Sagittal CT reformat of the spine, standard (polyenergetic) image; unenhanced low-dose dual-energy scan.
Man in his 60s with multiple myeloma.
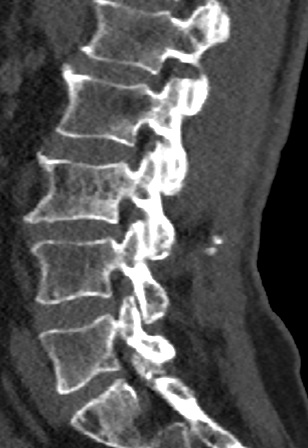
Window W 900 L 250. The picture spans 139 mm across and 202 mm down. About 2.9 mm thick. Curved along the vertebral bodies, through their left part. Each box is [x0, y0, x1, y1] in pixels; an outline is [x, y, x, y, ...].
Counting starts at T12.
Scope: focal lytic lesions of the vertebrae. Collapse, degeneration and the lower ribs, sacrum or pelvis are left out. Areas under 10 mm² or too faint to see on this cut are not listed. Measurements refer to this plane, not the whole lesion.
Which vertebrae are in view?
Vertebrae in view: T12 to L5.
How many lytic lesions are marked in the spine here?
Two focal lytic lesions.
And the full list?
- 9 x 6 mm focal lytic lesion, at [123, 97, 135, 114].
- 13 x 7 mm focal lytic lesion, at [54, 164, 68, 192]; mean about 0 HU.